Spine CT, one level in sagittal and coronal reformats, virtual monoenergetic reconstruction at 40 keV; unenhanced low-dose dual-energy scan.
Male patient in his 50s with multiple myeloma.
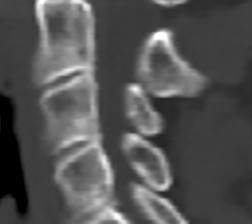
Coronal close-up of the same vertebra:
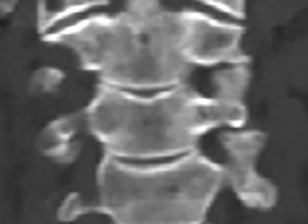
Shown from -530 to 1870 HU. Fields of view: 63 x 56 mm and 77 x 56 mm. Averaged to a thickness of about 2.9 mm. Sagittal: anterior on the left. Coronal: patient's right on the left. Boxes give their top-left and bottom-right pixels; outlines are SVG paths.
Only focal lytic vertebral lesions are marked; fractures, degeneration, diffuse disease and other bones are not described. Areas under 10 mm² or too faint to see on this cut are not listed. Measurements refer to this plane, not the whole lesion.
The pictures show the cervical spine.
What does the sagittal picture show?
- 6 by 4 mm focal lytic lesion, at x1=48 y1=11 x2=62 y2=35.
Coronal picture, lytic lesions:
No lytic lesion was outlined on this cut.